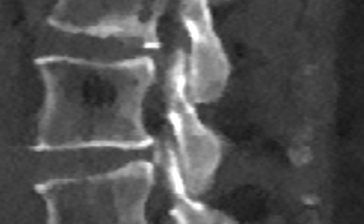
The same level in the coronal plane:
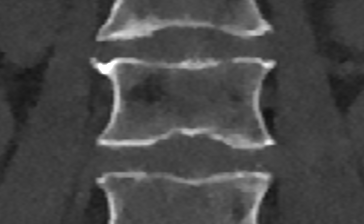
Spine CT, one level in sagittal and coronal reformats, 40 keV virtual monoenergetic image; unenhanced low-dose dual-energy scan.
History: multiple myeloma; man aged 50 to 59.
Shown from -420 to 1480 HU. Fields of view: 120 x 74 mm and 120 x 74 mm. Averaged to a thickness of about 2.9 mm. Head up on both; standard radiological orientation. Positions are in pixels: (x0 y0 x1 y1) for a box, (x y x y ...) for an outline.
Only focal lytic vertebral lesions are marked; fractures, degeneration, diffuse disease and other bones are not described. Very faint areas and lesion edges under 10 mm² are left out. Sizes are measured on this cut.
Region: lumbar spine.
The pictures are centered on L3. Also in view: L2 and L4.
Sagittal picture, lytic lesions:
Partly visible osteolytic lesion, at (138 0 153 21). Osteolytic lesion, 15 x 11 mm, at (77 70 116 107).
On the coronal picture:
12 x 9 mm osteolytic lesion, at (129 74 160 106). Osteolytic lesion, 8 x 4 mm, at (232 197 243 221).
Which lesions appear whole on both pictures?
Sagittal (77 70 116 107) matches coronal (129 74 160 106); AP 13 mm, transverse 10 mm, craniocaudal 12 mm.